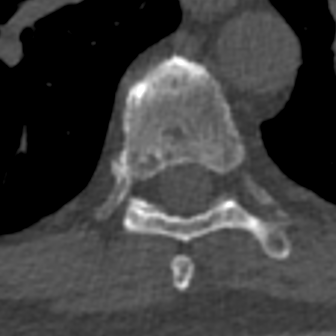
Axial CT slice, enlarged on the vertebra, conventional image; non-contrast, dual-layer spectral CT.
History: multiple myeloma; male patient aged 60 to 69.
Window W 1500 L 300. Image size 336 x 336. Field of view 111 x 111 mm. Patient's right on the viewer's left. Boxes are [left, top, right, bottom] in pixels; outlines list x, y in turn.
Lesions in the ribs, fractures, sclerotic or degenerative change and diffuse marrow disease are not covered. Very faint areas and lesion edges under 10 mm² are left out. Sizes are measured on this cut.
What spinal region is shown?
Region: thoracic spine.
The slice cuts parts of T7 and T8.
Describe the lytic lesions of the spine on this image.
- 5 x 4 mm lytic lesion, at [144, 154, 158, 168].
- 6 x 4 mm lytic lesion, at [166, 127, 184, 141].